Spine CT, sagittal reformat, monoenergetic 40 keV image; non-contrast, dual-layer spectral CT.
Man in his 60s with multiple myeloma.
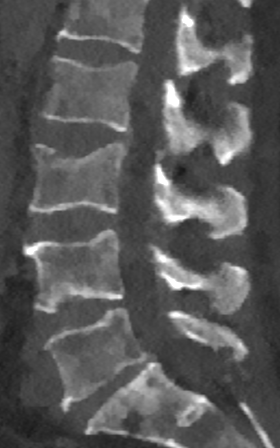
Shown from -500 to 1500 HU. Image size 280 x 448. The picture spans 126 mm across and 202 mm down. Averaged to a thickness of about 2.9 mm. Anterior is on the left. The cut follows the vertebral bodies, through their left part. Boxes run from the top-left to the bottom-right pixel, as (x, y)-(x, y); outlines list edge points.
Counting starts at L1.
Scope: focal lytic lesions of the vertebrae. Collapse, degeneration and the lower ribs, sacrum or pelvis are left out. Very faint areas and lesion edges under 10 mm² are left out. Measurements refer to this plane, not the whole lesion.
Vertebrae in view: L1 to L5.
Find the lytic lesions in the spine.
[{"label": "osteolytic lesion", "size": "partly visible", "location": "(77, 0)-(88, 9)"},
{"label": "osteolytic lesion", "size": "0.7 x 0.5 cm", "location": "(55, 103)-(67, 117)"},
{"label": "osteolytic lesion", "size": "0.8 x 0.6 cm", "location": "(49, 169)-(65, 183)"},
{"label": "osteolytic lesion", "size": "0.8 x 0.5 cm", "location": "(101, 188)-(113, 203)"},
{"label": "osteolytic lesion", "size": "1.8 x 0.8 cm", "location": "outline (62, 247) (87, 247) (83, 257) (88, 259) (79, 261) (75, 264) (55, 265) (51, 263) (50, 261) (62, 257) (61, 254) (64, 251) (61, 249)"},
{"label": "osteolytic lesion", "size": "1.4 x 0.8 cm", "location": "seen as 2 separate areas, of which the first was measured, outline (74, 334) (78, 334) (80, 338) (85, 338) (88, 342) (81, 346) (80, 351) (74, 353) (69, 353) (69, 349) (65, 351) (60, 350) (62, 345) (60, 341) (64, 338) (71, 338) and (125, 338)-(140, 357)"}]